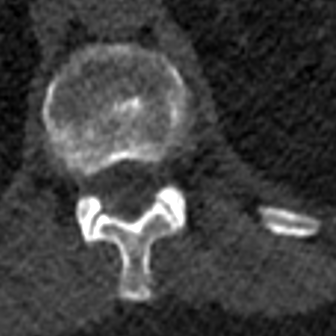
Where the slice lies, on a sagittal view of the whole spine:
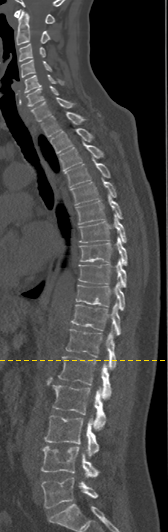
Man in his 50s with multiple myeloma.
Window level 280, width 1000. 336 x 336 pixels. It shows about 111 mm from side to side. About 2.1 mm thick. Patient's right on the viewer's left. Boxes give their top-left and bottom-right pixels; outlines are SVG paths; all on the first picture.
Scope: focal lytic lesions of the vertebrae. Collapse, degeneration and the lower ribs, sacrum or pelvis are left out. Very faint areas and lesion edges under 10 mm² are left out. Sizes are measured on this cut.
Top picture: spine CT, axial close-up, conventional reconstruction; unenhanced low-dose dual-energy scan.
Levels in the slice: T12 and L1.
Recorded lesions:
No focal lytic lesion is marked on this image.